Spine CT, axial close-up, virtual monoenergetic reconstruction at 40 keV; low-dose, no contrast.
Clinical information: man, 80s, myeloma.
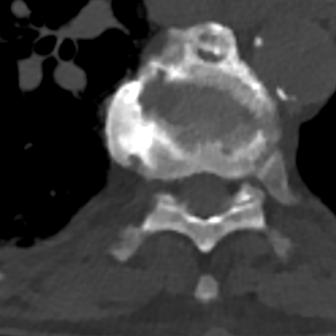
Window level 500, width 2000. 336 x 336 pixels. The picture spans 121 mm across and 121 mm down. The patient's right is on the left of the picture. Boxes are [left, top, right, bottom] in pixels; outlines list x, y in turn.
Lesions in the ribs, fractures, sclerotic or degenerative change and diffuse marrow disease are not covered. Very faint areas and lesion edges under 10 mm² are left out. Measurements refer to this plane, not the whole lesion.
Thoracic spine.
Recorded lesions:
No focal lytic lesion is marked on this image.